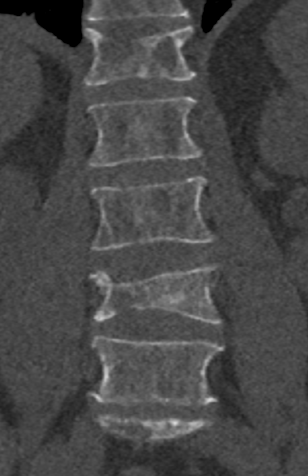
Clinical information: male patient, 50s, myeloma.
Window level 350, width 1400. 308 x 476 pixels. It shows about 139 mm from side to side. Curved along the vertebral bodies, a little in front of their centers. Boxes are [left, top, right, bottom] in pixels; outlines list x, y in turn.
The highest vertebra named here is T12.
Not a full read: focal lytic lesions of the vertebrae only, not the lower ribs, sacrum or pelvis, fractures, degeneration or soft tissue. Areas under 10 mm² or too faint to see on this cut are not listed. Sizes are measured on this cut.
Coronal reconstruction of a spine CT, standard (polyenergetic) image; non-contrast, dual-layer spectral CT.
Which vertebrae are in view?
Vertebrae in view: T12 to L5.
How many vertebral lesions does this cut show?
Eleven lytic lesions.
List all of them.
- Lytic lesion, partly visible, at [110, 0, 124, 10].
- Lytic lesion, partly visible, at [147, 0, 155, 11].
- Lytic lesion, 1.6 x 1.0 cm, seen as 2 separate areas, of which the first was measured, [99, 41, 132, 63] and [154, 37, 175, 70].
- Lytic lesion, 1.3 x 0.9 cm, at [104, 116, 126, 140].
- Lytic lesion, 2.4 x 0.9 cm, at [162, 102, 181, 154].
- Lytic lesion, 2.5 x 1.4 cm, seen as 2 separate areas, of which the first was measured, outline [107, 192, 107, 200, 109, 202, 114, 199, 116, 194, 122, 194, 122, 212, 129, 217, 132, 208, 132, 221, 136, 227, 140, 224, 140, 236, 136, 239, 121, 238, 115, 241, 109, 219, 111, 205, 108, 205, 107, 212, 104, 208] and [102, 226, 109, 246].
- Lytic lesion, 0.9 x 0.5 cm, at [176, 199, 190, 216].
- Lytic lesion, 1.3 x 1.0 cm, seen as 2 separate areas, of which the first was measured, [110, 290, 136, 312] and [139, 286, 144, 306].
- Lytic lesion, 0.5 x 0.3 cm, at [114, 366, 124, 373].
- Lytic lesion, 0.8 x 0.5 cm, at [158, 382, 169, 395].
- Lytic lesion, 0.9 x 0.6 cm, at [175, 356, 189, 372].